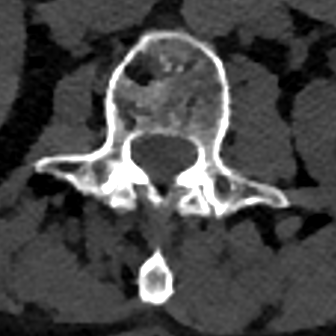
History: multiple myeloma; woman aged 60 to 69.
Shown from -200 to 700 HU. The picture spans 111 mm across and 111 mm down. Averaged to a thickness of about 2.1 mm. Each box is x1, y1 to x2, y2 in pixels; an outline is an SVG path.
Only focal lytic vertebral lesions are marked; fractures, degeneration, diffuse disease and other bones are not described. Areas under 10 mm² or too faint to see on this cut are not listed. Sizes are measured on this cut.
Spine CT, axial close-up, 40 keV virtual monoenergetic image; low-dose technique without contrast.
Lumbar spine.
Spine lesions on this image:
[{"label": "lytic lesion", "size": "1.3 x 1.0 cm", "location": "outline M117 96L134 101L138 107H146L150 113L138 115L129 109L128 112L135 123L131 129H125L115 103Z"},
{"label": "lytic lesion", "size": "1.8 x 1.0 cm", "location": "x1=124 y1=54 x2=176 y2=85"},
{"label": "lytic lesion", "size": "0.6 x 0.3 cm", "location": "x1=184 y1=60 x2=196 y2=72"}]